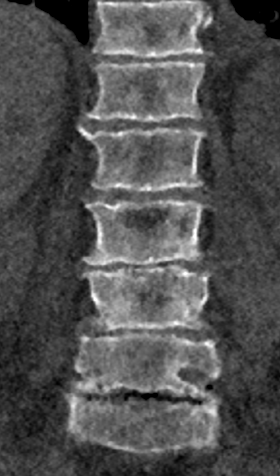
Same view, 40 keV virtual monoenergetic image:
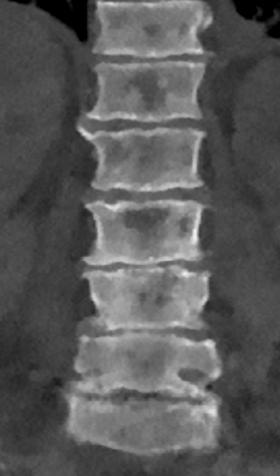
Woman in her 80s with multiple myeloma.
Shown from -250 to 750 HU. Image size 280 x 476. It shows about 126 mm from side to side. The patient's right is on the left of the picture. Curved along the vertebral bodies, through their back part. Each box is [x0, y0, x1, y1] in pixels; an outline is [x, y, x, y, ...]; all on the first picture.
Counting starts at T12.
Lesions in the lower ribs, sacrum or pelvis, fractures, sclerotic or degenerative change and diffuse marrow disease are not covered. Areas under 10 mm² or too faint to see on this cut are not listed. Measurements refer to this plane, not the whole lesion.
Top picture: spine CT, coronal reformat, conventional image; low-dose technique without contrast.
The image shows T12 to L5.
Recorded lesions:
Focal lytic lesion, 20 x 9 mm, at [124, 209, 167, 229].